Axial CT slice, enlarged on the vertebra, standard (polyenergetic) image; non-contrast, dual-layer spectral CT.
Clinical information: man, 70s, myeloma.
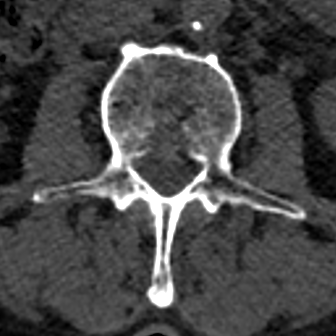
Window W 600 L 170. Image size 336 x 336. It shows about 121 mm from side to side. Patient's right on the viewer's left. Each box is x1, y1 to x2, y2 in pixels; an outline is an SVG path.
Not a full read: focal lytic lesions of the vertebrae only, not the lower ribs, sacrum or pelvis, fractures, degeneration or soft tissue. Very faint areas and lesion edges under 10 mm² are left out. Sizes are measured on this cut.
Lumbar spine.
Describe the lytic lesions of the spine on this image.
13 by 8 mm osteolytic lesion, outline M161 124L177 125L187 144L183 147H158L152 141V135Z.
Summary: one osteolytic lesion.